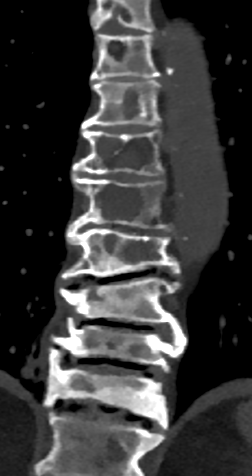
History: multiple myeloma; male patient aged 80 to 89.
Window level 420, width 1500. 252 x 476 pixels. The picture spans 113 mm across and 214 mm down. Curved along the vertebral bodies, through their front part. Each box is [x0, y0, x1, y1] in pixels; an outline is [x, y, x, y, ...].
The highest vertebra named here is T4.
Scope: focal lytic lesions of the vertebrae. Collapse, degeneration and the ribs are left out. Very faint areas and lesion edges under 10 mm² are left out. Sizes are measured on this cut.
Spine CT, coronal reformat, monoenergetic 40 keV image; unenhanced low-dose dual-energy scan.
The image shows T4 to L1.
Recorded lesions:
Lytic lesion, 9 by 5 mm, seen as 2 separate areas, of which the first was measured, [115, 6, 131, 21] and [103, 0, 111, 8].
Lytic lesion, 10 by 8 mm, at [108, 41, 126, 60].
Lytic lesion, 13 by 8 mm, at [123, 90, 139, 118].
Lytic lesion, 27 by 15 mm, outline [103, 136, 116, 138, 123, 143, 132, 138, 146, 137, 152, 142, 154, 148, 152, 161, 139, 169, 127, 166, 112, 168, 102, 166, 103, 161, 95, 150, 95, 143].
Lytic lesion, 23 by 17 mm, outline [110, 183, 139, 189, 144, 207, 133, 219, 106, 219, 101, 215, 101, 209, 97, 205, 95, 195].
Lytic lesion, 5 by 3 mm, at [151, 217, 162, 223].
Lytic lesion, 18 by 10 mm, seen as 2 separate areas, of which the first was measured, [119, 241, 159, 262] and [103, 234, 115, 253].
Lytic lesion, 8 by 4 mm, at [88, 291, 103, 300].
Lytic lesion, 10 by 5 mm, at [73, 377, 93, 391].
Lytic lesion, 14 by 11 mm, outline [110, 438, 117, 441, 126, 453, 126, 456, 122, 460, 116, 462, 110, 462, 104, 459, 100, 466, 97, 464, 97, 458, 100, 457, 103, 459, 107, 456, 109, 452, 107, 445].